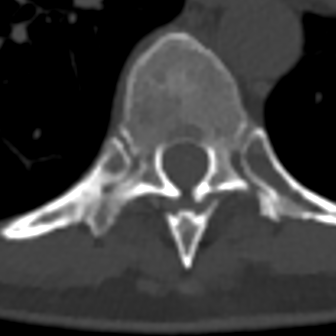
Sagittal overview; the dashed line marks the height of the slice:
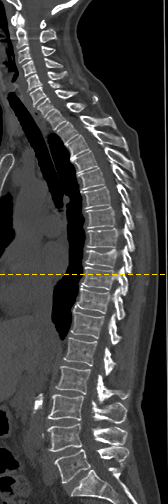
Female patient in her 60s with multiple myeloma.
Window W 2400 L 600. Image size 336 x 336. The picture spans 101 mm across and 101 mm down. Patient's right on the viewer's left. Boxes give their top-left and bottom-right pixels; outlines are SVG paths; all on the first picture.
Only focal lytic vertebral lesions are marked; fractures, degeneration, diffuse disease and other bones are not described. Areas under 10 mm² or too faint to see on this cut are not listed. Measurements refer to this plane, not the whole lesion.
First image: spine CT, axial close-up, 40 keV virtual monoenergetic image; non-contrast, dual-layer spectral CT.
Levels in the slice: T9 and T10.
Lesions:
Focal lytic lesion, 10 mm, at x1=169 y1=124 x2=200 y2=139.
Total: one focal lytic lesion.